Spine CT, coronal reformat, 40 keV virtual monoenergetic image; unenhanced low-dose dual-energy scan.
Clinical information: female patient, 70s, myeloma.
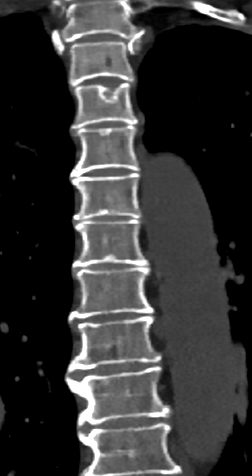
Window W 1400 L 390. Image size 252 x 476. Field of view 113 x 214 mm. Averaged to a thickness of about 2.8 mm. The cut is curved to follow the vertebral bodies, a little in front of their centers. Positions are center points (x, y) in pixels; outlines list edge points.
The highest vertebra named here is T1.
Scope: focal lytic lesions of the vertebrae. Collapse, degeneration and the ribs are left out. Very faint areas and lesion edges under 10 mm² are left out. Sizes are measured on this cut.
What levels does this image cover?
Vertebrae in view: T1 to T10.
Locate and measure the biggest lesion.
Focal lytic lesion, 17 x 7 mm, seen as 2 separate areas, of which the first was measured, center (92, 242) and center (131, 251).
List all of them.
- Focal lytic lesion, 4 x 3 mm, at center (108, 61).
- Focal lytic lesion, 17 x 7 mm, seen as 2 separate areas, of which the first was measured, center (92, 242) and center (131, 251).
- Focal lytic lesion, 7 x 4 mm, at center (145, 403).
- Focal lytic lesion, 6 x 4 mm, at center (103, 446).